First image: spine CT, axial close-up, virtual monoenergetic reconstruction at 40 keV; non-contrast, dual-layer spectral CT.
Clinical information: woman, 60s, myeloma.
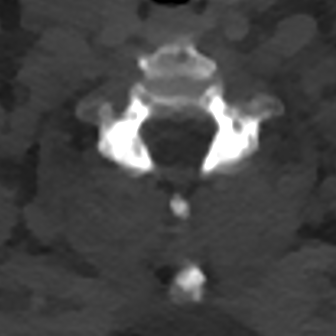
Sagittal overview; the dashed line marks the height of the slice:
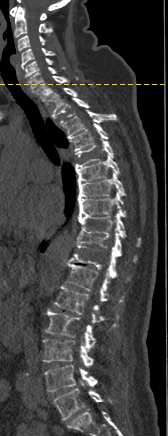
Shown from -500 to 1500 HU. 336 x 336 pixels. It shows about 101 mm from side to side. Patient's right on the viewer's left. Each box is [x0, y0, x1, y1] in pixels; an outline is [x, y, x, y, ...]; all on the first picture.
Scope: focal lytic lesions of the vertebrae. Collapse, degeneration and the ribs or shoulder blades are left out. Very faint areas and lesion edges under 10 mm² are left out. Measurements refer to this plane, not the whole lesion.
Levels in the slice: C6, C7 and T1.
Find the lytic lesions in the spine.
No focal lytic lesion is marked on this image.